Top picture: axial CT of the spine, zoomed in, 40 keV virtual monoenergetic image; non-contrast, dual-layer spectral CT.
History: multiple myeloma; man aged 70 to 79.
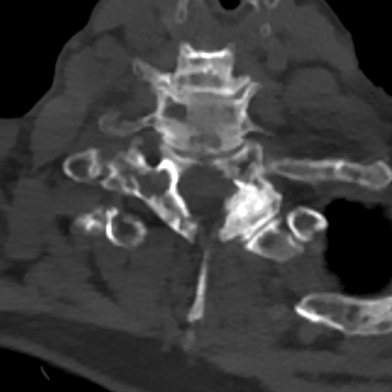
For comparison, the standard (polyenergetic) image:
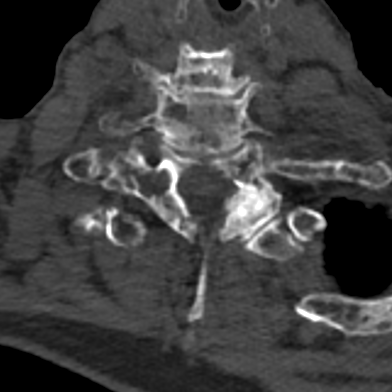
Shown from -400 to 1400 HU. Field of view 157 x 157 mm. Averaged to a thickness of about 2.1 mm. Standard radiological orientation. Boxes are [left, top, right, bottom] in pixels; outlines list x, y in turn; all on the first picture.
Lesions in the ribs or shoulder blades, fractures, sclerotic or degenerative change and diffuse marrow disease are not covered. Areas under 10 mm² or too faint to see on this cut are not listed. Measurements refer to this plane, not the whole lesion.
The slice lies in the cervical and thoracic spine.
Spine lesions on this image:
| Label | Size on this cut | Position |
|---|---|---|
| lytic lesion | 11 x 8 mm | outline [169, 97, 175, 104, 182, 104, 186, 108, 185, 120, 178, 120, 163, 115, 164, 108, 171, 103, 168, 100] |
| lytic lesion | 13 x 10 mm | outline [163, 171, 169, 179, 164, 193, 161, 196, 143, 193, 138, 176, 153, 175] |
| lytic lesion | 10 x 4 mm | [239, 153, 254, 173] |